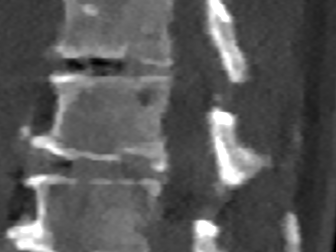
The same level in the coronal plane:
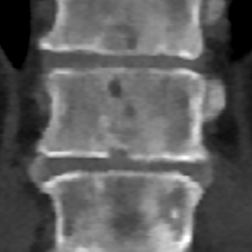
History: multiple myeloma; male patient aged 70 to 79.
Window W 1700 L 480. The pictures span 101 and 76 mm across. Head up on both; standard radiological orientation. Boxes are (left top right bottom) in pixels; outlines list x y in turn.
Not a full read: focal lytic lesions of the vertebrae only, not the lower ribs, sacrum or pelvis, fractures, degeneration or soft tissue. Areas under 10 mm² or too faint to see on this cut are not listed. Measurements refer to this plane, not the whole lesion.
Spine CT, one level in sagittal and coronal reformats, virtual monoenergetic reconstruction at 40 keV; unenhanced low-dose dual-energy scan.
The pictures show the thoracic and lumbar spine.
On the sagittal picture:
7 by 4 mm osteolytic lesion, at (137 86 156 105).
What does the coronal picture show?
6 by 4 mm osteolytic lesion, at (108 78 120 97).
5 by 3 mm osteolytic lesion, at (64 218 74 235).
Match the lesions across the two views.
Sagittal (137 86 156 105) matches coronal (108 78 120 97); AP 6 mm, transverse 4 mm, craniocaudal 6 mm.